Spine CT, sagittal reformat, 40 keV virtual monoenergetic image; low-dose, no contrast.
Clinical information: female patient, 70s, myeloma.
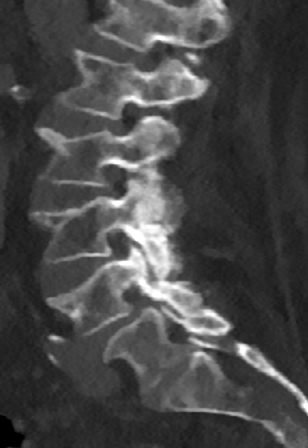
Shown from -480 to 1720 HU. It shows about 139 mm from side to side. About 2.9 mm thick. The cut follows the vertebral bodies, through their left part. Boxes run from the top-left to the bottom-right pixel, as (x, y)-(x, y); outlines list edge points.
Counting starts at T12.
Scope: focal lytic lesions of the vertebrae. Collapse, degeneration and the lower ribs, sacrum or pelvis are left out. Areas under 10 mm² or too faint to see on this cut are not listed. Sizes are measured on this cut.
The image shows T12 to L5.
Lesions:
21 x 14 mm osteolytic lesion, at (63, 209)-(95, 247). Osteolytic lesion, 10 x 7 mm, at (90, 285)-(106, 307).
In all, two osteolytic lesions on this image. The largest measures 21 x 14 mm.